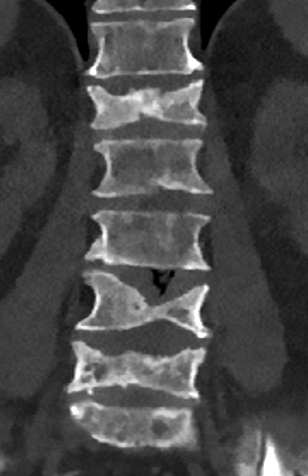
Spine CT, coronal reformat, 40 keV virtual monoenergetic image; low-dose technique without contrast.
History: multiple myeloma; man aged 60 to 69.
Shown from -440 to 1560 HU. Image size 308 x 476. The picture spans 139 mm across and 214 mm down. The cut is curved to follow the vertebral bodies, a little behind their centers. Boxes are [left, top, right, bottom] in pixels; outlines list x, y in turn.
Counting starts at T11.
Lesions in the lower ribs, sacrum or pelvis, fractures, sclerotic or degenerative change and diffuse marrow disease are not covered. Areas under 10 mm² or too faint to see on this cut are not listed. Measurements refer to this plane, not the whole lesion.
Levels shown: T11 to L5.
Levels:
T11: [92, 0, 195, 11]
T12: [88, 18, 203, 77]
L1: [87, 81, 206, 128]
L2: [94, 139, 210, 196]
L3: [85, 211, 208, 269]
L4: [77, 271, 208, 337]
L5: [68, 342, 204, 396]
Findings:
26 x 15 mm focal lytic lesion, in 2 parts (size of the first), outline [114, 215, 119, 218, 120, 223, 123, 221, 125, 224, 132, 222, 134, 215, 145, 216, 151, 219, 151, 260, 150, 250, 149, 249, 145, 253, 144, 257, 142, 250, 142, 244, 143, 249, 146, 248, 146, 239, 144, 237, 146, 231, 133, 231, 131, 228, 129, 231, 123, 232, 120, 229, 121, 227, 118, 226, 116, 233, 111, 226] and [172, 212, 195, 254]. Focal lytic lesion, 14 x 9 mm, at [90, 298, 112, 325]. 8 x 6 mm focal lytic lesion, at [94, 364, 106, 378].
Total: three focal lytic lesions. Largest: 26 x 15 mm.